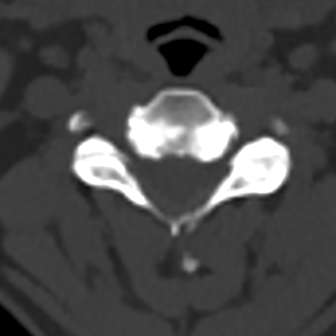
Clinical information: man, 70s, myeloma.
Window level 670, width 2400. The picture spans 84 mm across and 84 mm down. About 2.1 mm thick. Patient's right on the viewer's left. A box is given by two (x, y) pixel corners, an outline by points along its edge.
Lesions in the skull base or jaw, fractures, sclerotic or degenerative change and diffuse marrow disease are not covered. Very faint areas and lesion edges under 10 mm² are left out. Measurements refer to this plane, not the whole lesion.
Axial CT slice, enlarged on the vertebra, monoenergetic 40 keV image; low-dose, no contrast.
The slice lies in the cervical spine.
Vertebra: (68, 87)-(288, 270).
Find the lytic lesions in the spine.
No lytic lesion was outlined on this cut.